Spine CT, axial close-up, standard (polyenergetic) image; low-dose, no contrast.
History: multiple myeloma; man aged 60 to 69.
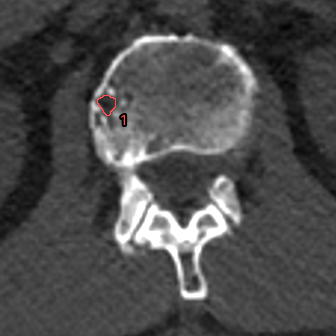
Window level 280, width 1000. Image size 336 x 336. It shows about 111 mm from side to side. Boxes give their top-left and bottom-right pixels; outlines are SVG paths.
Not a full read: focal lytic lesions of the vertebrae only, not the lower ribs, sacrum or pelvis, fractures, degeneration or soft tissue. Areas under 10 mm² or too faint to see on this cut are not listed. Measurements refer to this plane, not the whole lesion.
The slice lies in the lumbar spine.
The slice cuts parts of L1 and L2.
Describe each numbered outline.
1. 6 x 5 mm focal lytic lesion, at x1=98 y1=96 x2=114 y2=114.